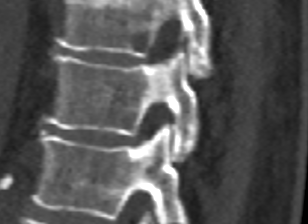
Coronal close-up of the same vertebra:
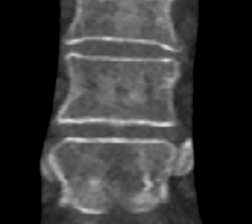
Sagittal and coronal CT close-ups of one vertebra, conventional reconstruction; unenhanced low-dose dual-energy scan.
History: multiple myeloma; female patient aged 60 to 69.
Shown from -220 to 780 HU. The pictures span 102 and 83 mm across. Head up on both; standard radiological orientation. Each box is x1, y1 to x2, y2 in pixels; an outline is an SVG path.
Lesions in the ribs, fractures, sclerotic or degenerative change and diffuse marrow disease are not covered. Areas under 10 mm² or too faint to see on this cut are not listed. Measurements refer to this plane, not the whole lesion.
Region: thoracic spine.
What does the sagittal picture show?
- 0.7 x 0.6 cm focal lytic lesion, at x1=131 y1=33 x2=148 y2=50.
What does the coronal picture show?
1.1 x 0.5 cm focal lytic lesion, outline M115 165L137 176L140 179L139 186H131L120 179L112 178L109 171Z.